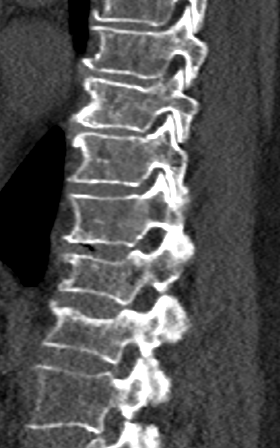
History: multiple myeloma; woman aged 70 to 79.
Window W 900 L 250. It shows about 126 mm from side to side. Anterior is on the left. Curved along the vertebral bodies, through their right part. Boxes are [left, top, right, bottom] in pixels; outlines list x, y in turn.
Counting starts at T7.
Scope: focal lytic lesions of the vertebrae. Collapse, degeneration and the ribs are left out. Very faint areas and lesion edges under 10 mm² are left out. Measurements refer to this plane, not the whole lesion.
Sagittal CT reformat of the spine, standard (polyenergetic) image; low-dose, no contrast.
Vertebrae in view: T7 to L3.
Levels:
T7: [95, 0, 205, 30]
T8: [83, 8, 207, 85]
T9: [74, 70, 197, 141]
T10: [70, 117, 187, 200]
T11: [65, 174, 192, 256]
T12: [58, 233, 193, 304]
L1: [43, 297, 187, 403]
L2: [27, 358, 158, 447]
L3: [86, 421, 139, 447]
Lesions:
- 0.7 x 0.4 cm lytic lesion, at [97, 149, 110, 158].